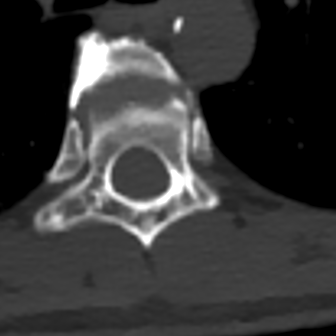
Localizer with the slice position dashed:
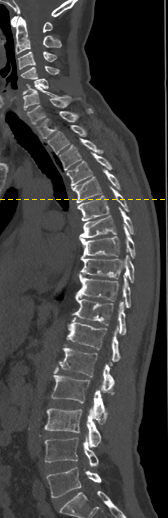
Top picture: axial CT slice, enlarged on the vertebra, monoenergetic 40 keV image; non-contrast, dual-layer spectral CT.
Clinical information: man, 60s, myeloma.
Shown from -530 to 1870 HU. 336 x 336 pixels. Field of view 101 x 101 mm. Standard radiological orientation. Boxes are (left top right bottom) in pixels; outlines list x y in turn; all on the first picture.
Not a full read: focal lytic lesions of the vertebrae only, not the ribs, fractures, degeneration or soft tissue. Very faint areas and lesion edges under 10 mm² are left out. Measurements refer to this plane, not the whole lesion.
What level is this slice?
The slice cuts parts of T5 and T6.
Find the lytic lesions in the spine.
No lytic lesion was outlined on this cut.